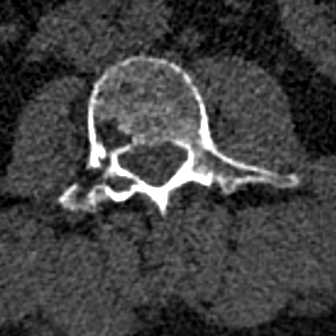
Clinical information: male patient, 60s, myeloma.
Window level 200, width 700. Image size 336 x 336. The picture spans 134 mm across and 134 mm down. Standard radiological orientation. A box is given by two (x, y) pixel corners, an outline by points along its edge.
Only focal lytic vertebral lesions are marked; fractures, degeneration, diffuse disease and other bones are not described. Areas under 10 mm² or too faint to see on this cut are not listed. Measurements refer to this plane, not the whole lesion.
Axial CT slice, enlarged on the vertebra, conventional reconstruction; non-contrast, dual-layer spectral CT.
Region: lumbar spine.
The slice passes through L3.
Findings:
15 by 9 mm focal osteolytic lesion, in 3 parts (size of the first), (96, 120)-(131, 148), outline (86, 171) (101, 171) (102, 174) (77, 199) (76, 194) (81, 188) (81, 181) and (108, 178)-(131, 189). 5 by 4 mm focal osteolytic lesion, at (120, 83)-(131, 92).
In all, two focal osteolytic lesions on this image. The largest measures 15 by 9 mm.